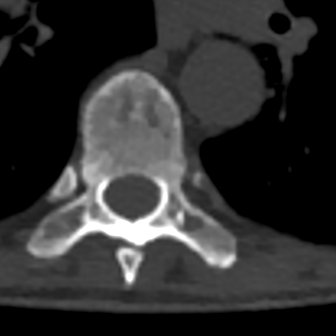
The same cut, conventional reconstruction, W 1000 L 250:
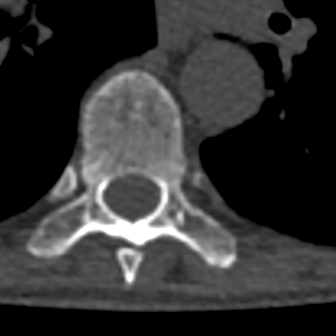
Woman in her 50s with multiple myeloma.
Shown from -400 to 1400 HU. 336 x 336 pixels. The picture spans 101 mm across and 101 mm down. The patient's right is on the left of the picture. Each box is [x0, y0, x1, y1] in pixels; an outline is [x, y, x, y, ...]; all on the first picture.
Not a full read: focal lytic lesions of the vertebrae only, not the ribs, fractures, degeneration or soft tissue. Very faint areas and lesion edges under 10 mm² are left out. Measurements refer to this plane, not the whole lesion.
First image: axial CT slice, enlarged on the vertebra, monoenergetic 40 keV image; low-dose, no contrast.
Thoracic spine.
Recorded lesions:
7 x 3 mm lytic lesion, at [122, 97, 131, 120]. 7 x 4 mm lytic lesion, at [145, 105, 157, 127].
Total: two lytic lesions.